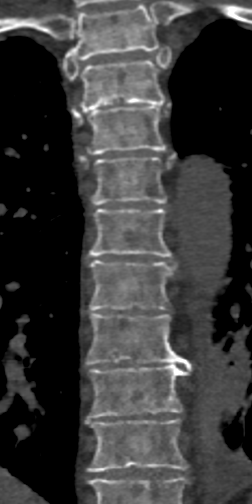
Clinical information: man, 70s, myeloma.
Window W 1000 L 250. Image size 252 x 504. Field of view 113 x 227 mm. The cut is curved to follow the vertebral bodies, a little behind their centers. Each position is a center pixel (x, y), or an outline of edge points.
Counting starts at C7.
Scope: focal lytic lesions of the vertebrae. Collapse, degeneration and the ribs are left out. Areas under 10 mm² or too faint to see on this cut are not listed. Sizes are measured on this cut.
Spine CT, coronal reformat, standard (polyenergetic) image; low-dose, no contrast.
Vertebrae in view: C7 to T10.
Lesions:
| Label | Size on this cut | Position |
|---|---|---|
| focal lytic lesion | 5 mm | center (151, 93) |
| focal lytic lesion | 7 mm | in 2 parts (size of the first), center (147, 122) and center (151, 138) |
| focal lytic lesion | 6 mm | center (109, 171) |
| focal lytic lesion | 6 mm | center (152, 189) |
| focal lytic lesion | 9 mm, mean about 80 HU | center (131, 239) |
| focal lytic lesion | 5 mm | center (122, 324) |
| focal lytic lesion | 10 mm | center (165, 441) |
| focal lytic lesion | 6 mm | center (136, 490) |
| focal lytic lesion | 7 mm | center (155, 492) |